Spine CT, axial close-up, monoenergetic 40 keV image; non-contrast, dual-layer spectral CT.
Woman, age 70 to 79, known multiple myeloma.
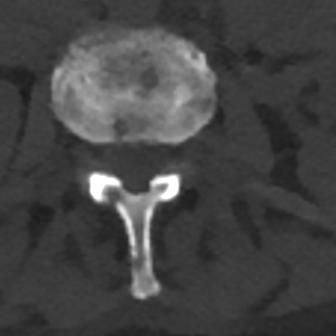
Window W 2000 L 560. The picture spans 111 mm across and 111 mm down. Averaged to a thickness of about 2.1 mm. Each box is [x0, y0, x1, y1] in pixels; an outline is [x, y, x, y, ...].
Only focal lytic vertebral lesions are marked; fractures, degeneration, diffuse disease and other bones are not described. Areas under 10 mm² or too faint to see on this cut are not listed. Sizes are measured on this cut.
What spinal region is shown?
Lumbar spine.
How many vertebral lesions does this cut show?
One lytic lesion.
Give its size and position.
6 x 4 mm lytic lesion, at [114, 119, 128, 137].